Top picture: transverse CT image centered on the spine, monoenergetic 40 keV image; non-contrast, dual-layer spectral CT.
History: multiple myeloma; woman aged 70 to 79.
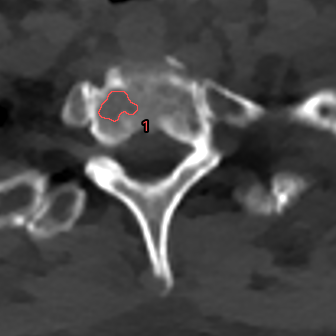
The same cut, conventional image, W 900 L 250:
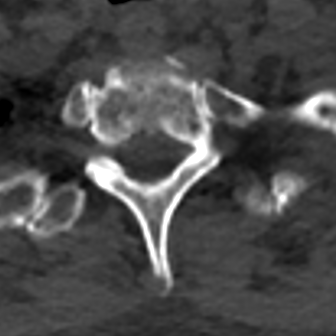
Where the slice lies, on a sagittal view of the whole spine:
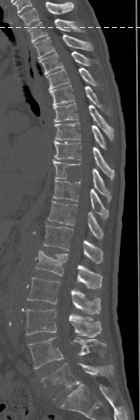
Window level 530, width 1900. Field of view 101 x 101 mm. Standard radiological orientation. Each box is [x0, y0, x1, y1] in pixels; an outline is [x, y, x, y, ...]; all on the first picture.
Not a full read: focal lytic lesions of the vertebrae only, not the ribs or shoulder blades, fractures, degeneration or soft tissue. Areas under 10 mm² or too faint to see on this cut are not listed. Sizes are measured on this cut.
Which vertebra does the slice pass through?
Levels in the slice: T1 and T2.
T1 lies at [85, 70, 218, 292].
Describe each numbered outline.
1. 1.1 x 0.8 cm osteolytic lesion, at [99, 92, 136, 120].